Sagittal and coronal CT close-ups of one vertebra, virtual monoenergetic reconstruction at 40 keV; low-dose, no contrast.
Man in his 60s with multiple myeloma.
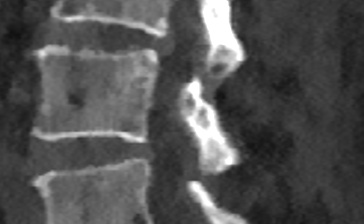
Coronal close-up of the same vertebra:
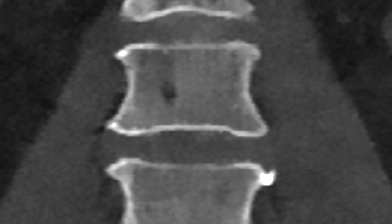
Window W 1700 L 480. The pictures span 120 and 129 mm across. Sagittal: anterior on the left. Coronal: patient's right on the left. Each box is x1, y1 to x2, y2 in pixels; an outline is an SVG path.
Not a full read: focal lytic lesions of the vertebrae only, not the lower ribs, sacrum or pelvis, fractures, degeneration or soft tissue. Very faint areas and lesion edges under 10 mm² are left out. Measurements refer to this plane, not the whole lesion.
Lumbar spine.
The pictures are centered on L3. Also in view: L2 and L4.
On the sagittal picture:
- Lytic lesion, 7 x 6 mm, at x1=68 y1=88 x2=85 y2=108.
- Lytic lesion, partly visible, at x1=133 y1=214 x2=144 y2=223.
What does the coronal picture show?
Lytic lesion, 11 x 6 mm, outline M158 72L168 82L174 79V90L177 96L171 100L170 104L158 86L162 83L157 79Z.
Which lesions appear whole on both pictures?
The lesion at x1=68 y1=88 x2=85 y2=108 (sagittal) is the one at x1=157 y1=72 x2=177 y2=104 (coronal): 6 mm front to back, 7 mm side to side, 11 mm tall.